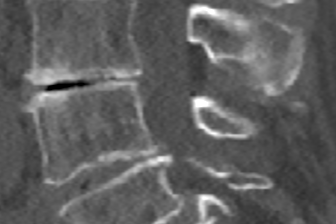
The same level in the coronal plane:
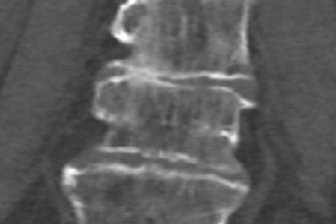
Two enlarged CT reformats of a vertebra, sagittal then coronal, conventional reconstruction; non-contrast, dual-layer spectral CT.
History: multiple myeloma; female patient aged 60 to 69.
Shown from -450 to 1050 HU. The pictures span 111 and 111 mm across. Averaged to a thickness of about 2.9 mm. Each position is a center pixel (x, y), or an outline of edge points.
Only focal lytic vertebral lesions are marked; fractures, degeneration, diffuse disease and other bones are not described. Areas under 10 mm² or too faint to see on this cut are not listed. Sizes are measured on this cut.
Region: lumbar spine.
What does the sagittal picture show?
- Partly shown lytic lesion, at center (118, 31).
- 1.8 x 1.1 cm lytic lesion, outline (103, 96) (110, 97) (111, 104) (120, 107) (130, 102) (134, 108) (134, 116) (130, 116) (121, 107) (117, 109) (120, 114) (118, 121) (124, 128) (125, 137) (119, 138) (117, 144) (109, 144) (106, 149) (102, 149) (101, 145) (114, 139) (111, 137) (113, 128) (104, 121) (104, 113) (101, 110).
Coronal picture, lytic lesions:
Partly shown lytic lesion, in 2 parts, center (195, 26) and center (173, 53).
1.6 x 1.0 cm lytic lesion, in 3 parts (size of the first), outline (153, 103) (192, 105) (199, 113) (188, 120) (190, 127) (187, 133) (181, 133) (177, 119) (178, 110) (175, 108) (172, 117) (166, 118) (162, 108) (157, 104) (152, 106), outline (153, 113) (160, 113) (160, 123) (170, 127) (164, 136) (166, 143) (164, 147) (160, 140) (151, 138) (150, 133) (140, 127) and center (120, 138).
1.0 x 0.7 cm lytic lesion, at center (119, 190).
1.3 x 0.9 cm lytic lesion, at center (195, 193).